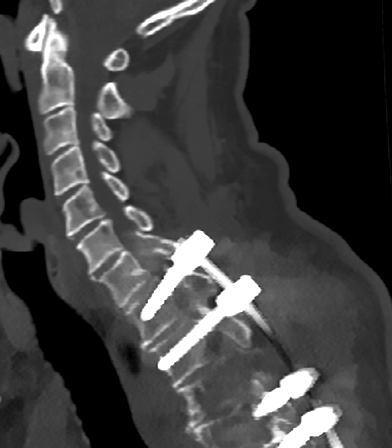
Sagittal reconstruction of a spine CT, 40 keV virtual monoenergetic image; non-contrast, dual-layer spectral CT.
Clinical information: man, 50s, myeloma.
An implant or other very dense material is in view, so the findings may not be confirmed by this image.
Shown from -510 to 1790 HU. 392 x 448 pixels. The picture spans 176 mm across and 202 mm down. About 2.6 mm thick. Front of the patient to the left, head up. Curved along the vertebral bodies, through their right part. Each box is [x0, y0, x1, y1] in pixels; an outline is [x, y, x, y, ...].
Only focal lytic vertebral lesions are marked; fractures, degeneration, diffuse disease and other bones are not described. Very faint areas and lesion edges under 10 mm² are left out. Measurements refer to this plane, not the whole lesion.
Vertebrae in view: C1 to T4.
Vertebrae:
C1: [25, 14, 129, 69]; C2: [38, 21, 128, 119]; C3: [43, 106, 110, 153]; C4: [51, 142, 120, 195]; C5: [62, 172, 129, 236]; C6: [78, 205, 153, 273]; C7: [94, 234, 178, 306]; T1: [125, 264, 210, 345]; T2: [152, 307, 249, 385]; T3: [178, 367, 238, 425]; T4: [192, 411, 291, 447]
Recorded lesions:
6 x 4 mm lytic lesion, at [76, 197, 85, 209].